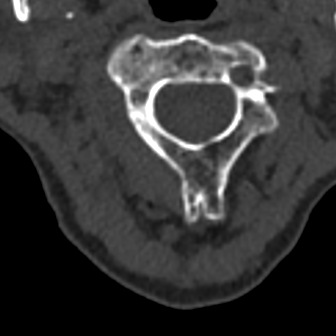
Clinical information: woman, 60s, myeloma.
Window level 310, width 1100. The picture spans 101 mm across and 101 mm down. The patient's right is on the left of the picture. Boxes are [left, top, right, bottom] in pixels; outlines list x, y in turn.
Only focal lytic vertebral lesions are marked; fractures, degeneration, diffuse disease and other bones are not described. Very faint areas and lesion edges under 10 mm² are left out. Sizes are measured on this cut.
Axial CT slice, enlarged on the vertebra, conventional reconstruction; non-contrast, dual-layer spectral CT.
Level: C2.
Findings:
Focal osteolytic lesion, 11 x 8 mm, at [166, 41, 203, 66].
Total: one focal osteolytic lesion.